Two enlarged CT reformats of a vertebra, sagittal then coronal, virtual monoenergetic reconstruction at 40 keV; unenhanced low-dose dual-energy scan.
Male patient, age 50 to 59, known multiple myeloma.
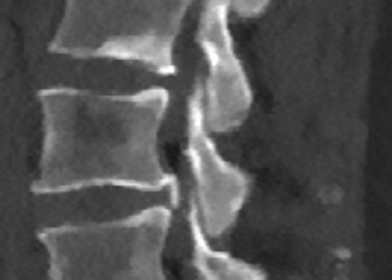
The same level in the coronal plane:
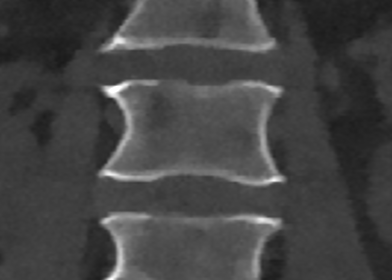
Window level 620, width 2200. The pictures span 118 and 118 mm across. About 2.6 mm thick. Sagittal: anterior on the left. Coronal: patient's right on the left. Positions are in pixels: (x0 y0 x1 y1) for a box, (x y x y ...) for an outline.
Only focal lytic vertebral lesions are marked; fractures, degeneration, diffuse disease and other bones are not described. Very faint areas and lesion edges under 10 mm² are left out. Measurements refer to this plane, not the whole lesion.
The pictures show the lumbar spine.
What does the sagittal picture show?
| Finding | Size | Location |
|---|---|---|
| focal lytic lesion | 13 by 10 mm | outline (80 103 85 104 85 112 90 118 96 120 108 115 116 124 111 130 103 131 100 138 92 138 87 142 82 137 75 136 74 123 77 119 77 105) |
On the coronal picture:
| Finding | Size | Location |
|---|---|---|
| focal lytic lesion | partly visible | outline (217 0 221 4 222 12 227 16 222 20 216 36 204 37 198 23 202 19 202 13 207 12 208 4 212 9 216 6) |
| focal lytic lesion | 11 by 8 mm | outline (152 92 167 98 173 108 170 112 173 114 171 120 155 129 149 128 151 118 147 114 147 110 155 103 151 96) |
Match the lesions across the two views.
The lesion at (74 103 116 142) (sagittal) is the one at (147 92 173 129) (coronal): 13 mm front to back, 8 mm side to side, 12 mm tall.